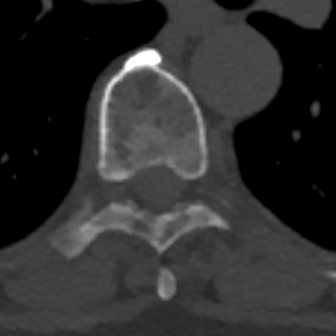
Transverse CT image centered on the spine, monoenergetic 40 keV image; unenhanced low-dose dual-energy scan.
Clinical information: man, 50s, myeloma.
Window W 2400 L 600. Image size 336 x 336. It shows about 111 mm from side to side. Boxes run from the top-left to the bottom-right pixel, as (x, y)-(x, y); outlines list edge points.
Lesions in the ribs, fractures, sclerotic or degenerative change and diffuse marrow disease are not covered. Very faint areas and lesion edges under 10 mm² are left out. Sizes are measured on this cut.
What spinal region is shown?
Region: thoracic spine.
Levels in the slice: T6 and T7.
The vertebra's cross-section is at (55, 52)-(225, 255).
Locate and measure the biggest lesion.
1.6 x 1.0 cm osteolytic lesion, outline (143, 71) (157, 76) (155, 86) (160, 89) (160, 94) (155, 100) (151, 101) (140, 94) (136, 85) (133, 92) (124, 98) (111, 94) (120, 82) (130, 80) (135, 73).
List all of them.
- 1.6 x 1.0 cm osteolytic lesion, outline (143, 71) (157, 76) (155, 86) (160, 89) (160, 94) (155, 100) (151, 101) (140, 94) (136, 85) (133, 92) (124, 98) (111, 94) (120, 82) (130, 80) (135, 73).
- 1.2 x 0.6 cm osteolytic lesion, outline (115, 123) (127, 124) (128, 137) (122, 145) (130, 150) (130, 154) (124, 157) (118, 157) (112, 145) (119, 139) (114, 132).